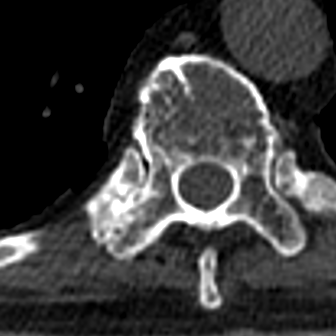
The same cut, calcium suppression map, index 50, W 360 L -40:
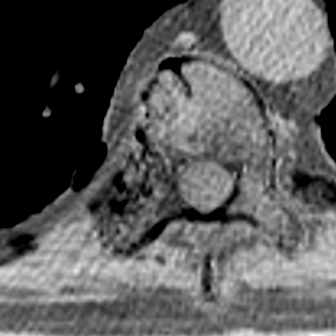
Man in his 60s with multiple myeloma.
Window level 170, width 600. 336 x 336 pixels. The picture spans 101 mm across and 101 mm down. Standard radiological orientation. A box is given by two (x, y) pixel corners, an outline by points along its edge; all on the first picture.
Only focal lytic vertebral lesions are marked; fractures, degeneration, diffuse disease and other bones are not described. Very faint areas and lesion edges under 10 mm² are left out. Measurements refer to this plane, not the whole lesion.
First image: transverse CT image centered on the spine, monoenergetic 80 keV image; non-contrast, dual-layer spectral CT.
Thoracic spine.
The vertebra's cross-section is at (98, 55)-(304, 258).
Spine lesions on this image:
5 x 3 mm focal osteolytic lesion, at (152, 94)-(164, 106). 34 x 21 mm focal osteolytic lesion, outline (191, 64) (204, 64) (213, 71) (222, 71) (229, 78) (231, 89) (239, 85) (248, 91) (244, 100) (238, 97) (235, 102) (228, 103) (223, 114) (231, 128) (238, 123) (247, 126) (250, 122) (244, 118) (243, 109) (248, 105) (255, 114) (256, 124) (262, 128) (264, 151) (257, 147) (254, 135) (228, 138) (222, 127) (218, 130) (215, 117) (211, 123) (209, 114) (206, 123) (200, 122) (196, 133) (186, 131) (173, 118) (178, 105) (172, 97) (179, 89) (186, 100) (194, 101) (194, 79) (189, 81) (185, 75) (186, 67).
Total: two focal osteolytic lesions. The largest measures 34 x 21 mm.